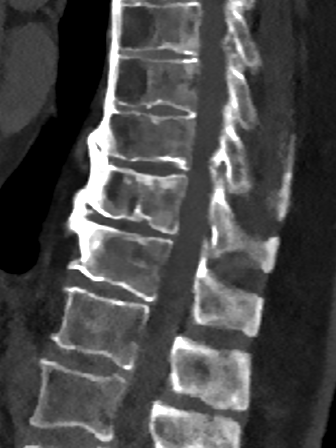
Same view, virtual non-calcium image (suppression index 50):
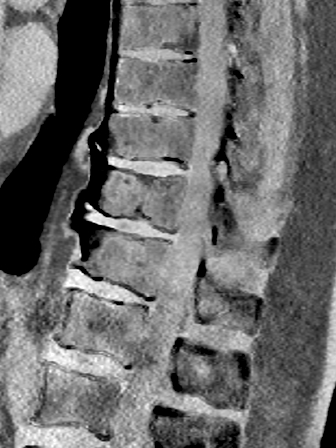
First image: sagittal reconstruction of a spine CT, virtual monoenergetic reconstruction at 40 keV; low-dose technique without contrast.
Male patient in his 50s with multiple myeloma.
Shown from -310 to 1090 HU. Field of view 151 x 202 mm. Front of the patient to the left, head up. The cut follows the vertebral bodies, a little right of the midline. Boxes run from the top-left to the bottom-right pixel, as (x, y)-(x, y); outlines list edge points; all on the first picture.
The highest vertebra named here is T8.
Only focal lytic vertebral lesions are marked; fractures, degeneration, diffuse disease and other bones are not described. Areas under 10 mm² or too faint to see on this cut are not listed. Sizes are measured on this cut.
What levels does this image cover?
Vertebrae in view: T8 to L2.
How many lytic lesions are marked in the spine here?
Six lytic lesions.
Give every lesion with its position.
Lytic lesion, 2.0 x 1.5 cm, at (121, 6)-(154, 47).
Lytic lesion, 2.0 x 1.4 cm, at (116, 59)-(146, 102).
Lytic lesion, 0.5 x 0.3 cm, at (188, 80)-(194, 89).
Lytic lesion, 1.7 x 1.2 cm, outline (113, 115) (132, 117) (139, 123) (134, 129) (130, 128) (128, 131) (129, 138) (135, 142) (132, 148) (126, 148) (123, 145) (123, 138) (117, 136) (116, 129) (110, 123) (110, 118).
Lytic lesion, 1.4 x 0.5 cm, at (108, 172)-(122, 201).
Lytic lesion, 1.4 x 0.6 cm, at (132, 249)-(159, 264).